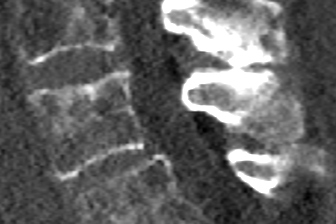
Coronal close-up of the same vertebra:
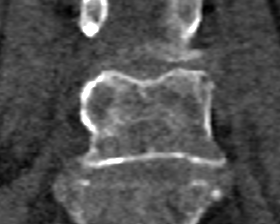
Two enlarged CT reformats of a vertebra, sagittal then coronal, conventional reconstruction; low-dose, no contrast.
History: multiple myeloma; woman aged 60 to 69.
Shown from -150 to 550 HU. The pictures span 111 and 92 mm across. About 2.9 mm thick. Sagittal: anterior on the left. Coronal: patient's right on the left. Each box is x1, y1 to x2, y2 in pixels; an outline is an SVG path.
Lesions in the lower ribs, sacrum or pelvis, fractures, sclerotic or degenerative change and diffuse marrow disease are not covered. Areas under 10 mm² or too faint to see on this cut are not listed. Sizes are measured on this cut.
Lumbar spine.
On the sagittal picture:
Lytic lesion, partly shown, in 2 parts, x1=22 y1=0 x2=74 y2=55 and outline M87 0H101L113 7L112 15L97 14L94 17L107 23L106 36L102 40L95 38L96 25L84 9Z; attenuation near 20 HU. Lytic lesion, 7 by 4 mm, in 2 parts (size of the first), x1=42 y1=95 x2=57 y2=115 and x1=40 y1=117 x2=51 y2=132. 21 by 11 mm lytic lesion, outline M108 84H115L122 89L125 103L115 111L131 118L137 133L136 140L131 139L126 143H119L117 134L123 129L99 114L96 107L99 100L109 94Z; attenuation near 50 HU. 5 by 4 mm lytic lesion, at x1=129 y1=190 x2=142 y2=204. 10 by 8 mm lytic lesion, at x1=141 y1=162 x2=169 y2=192; attenuation near 30 HU.
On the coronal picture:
12 by 7 mm lytic lesion, at x1=90 y1=87 x2=112 y2=120; attenuation near 70 HU. 10 by 6 mm lytic lesion, in 2 parts (size of the first), x1=127 y1=92 x2=147 y2=116 and outline M140 122L148 124L142 133V140L150 147L144 151L136 147L140 138L138 136L133 138L134 134L129 131L131 126Z; attenuation near 80 HU. 17 by 7 mm lytic lesion, outline M161 86L184 97L192 95L201 110V117L192 119L176 103L161 102V97L156 91Z; attenuation near 50 HU.